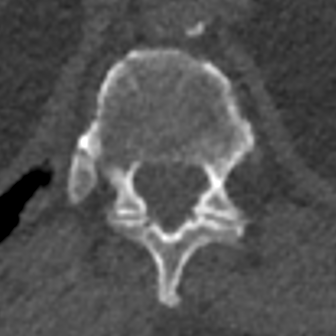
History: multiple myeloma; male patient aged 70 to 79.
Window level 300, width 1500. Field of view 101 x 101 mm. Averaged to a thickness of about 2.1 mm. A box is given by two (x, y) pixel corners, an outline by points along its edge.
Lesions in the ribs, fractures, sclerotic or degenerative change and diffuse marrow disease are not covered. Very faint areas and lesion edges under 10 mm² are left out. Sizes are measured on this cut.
Axial CT of the spine, zoomed in, conventional image; unenhanced low-dose dual-energy scan.
Region: thoracic spine.
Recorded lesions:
Focal osteolytic lesion, 20 by 11 mm, at (102, 101)-(145, 167); about 60 HU inside.
Summary: one focal osteolytic lesion.